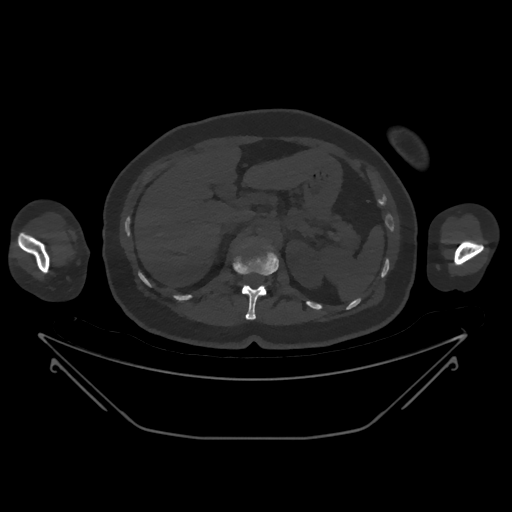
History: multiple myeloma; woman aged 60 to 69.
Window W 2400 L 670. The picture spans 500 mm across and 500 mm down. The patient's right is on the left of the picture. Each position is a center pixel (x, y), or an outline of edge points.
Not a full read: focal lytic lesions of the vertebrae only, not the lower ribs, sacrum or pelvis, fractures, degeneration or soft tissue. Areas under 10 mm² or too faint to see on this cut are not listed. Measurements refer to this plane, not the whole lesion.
Transverse CT image of the body, virtual monoenergetic reconstruction at 40 keV; low-dose, no contrast.
The slice lies in the lumbar spine.
Level: L1.
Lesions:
No lytic lesion is recorded on this cut.